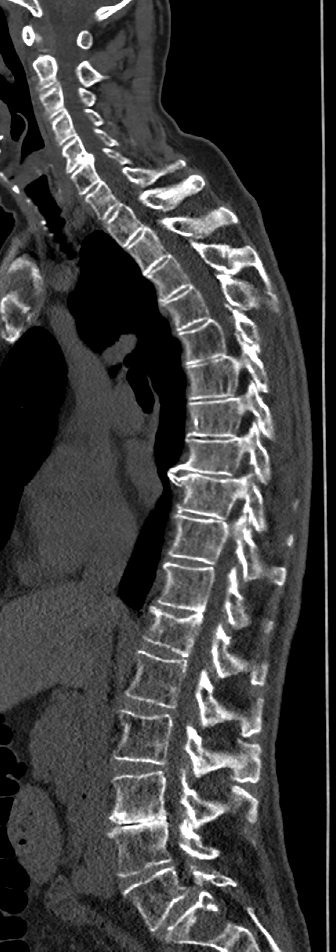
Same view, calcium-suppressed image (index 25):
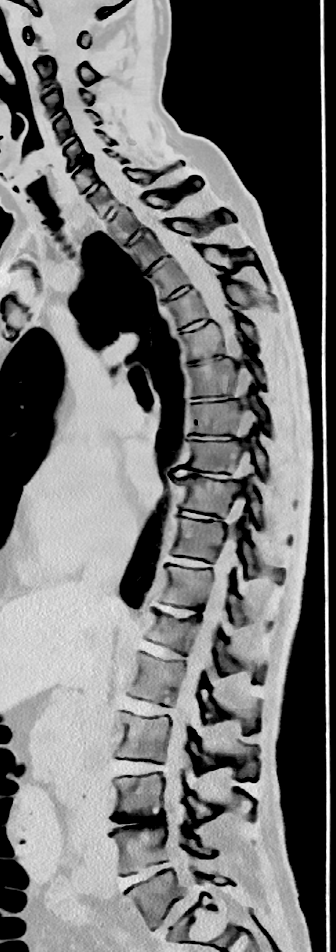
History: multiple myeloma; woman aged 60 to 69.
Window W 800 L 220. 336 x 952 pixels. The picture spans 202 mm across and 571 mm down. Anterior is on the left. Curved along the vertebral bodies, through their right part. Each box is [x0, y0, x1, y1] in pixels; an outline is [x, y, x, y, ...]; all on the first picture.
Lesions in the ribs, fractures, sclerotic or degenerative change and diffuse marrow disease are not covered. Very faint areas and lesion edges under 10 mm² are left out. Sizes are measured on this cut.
First image: spine CT, sagittal reformat, conventional image; low-dose technique without contrast.
The image shows C1 to L5.
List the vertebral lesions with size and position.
- Lytic lesion, 9 mm, at [76, 175, 89, 186].
- Lytic lesion, 7 mm, at [117, 233, 128, 237].
- Lytic lesion, 15 mm, at [207, 250, 228, 265].
- Lytic lesion, 7 mm, seen as 2 separate areas, of which the first was measured, [185, 310, 196, 318] and [183, 299, 188, 306].
- Lytic lesion, 14 mm, at [205, 325, 218, 347].
- Lytic lesion, 7 mm, at [205, 366, 210, 377].
- Lytic lesion, 11 mm, at [223, 375, 227, 392].
- Lytic lesion, 14 mm, at [129, 719, 141, 739].
- Lytic lesion, 6 mm, at [147, 746, 154, 753].
- Lytic lesion, 6 mm, at [136, 786, 142, 794].
- Lytic lesion, 7 mm, at [141, 832, 148, 841].
- Lytic lesion, 10 mm, at [153, 879, 165, 892].